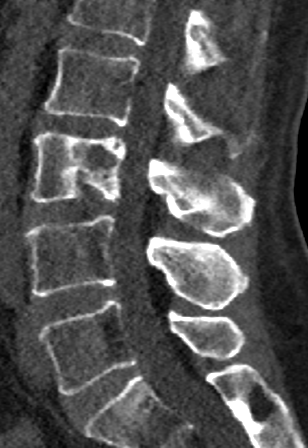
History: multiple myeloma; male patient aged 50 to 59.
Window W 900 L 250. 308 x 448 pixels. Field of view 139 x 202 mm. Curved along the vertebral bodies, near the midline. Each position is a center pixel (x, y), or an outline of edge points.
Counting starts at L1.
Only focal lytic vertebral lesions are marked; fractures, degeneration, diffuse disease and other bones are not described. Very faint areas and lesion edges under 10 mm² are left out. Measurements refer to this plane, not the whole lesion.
Sagittal reconstruction of a spine CT, conventional image; unenhanced low-dose dual-energy scan.
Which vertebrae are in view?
Levels shown: L1 to L5.
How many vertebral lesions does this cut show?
Two lytic lesions.
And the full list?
- 1.4 x 1.0 cm lytic lesion, in 2 parts (size of the first), outline (95, 146) (102, 147) (116, 163) (107, 168) (92, 166) (86, 159) (86, 153) (90, 148) and center (87, 186).
- 1.6 x 1.0 cm lytic lesion, outline (110, 319) (114, 319) (116, 321) (116, 328) (124, 333) (124, 341) (128, 347) (108, 348) (104, 339) (106, 333) (102, 323).